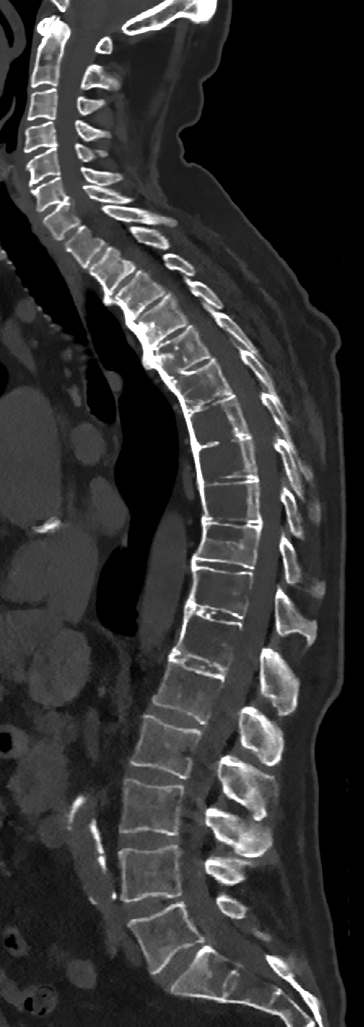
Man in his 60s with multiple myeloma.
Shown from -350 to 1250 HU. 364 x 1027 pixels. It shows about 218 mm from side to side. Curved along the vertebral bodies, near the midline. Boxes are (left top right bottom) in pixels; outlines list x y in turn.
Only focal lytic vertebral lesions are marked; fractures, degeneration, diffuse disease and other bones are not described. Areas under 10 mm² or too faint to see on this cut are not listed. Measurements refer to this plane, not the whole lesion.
Spine CT, sagittal reformat, monoenergetic 40 keV image; low-dose, no contrast.
Vertebrae in view: C1 to L5.
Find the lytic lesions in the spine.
6 mm focal lytic lesion, at (91 73 100 81). 10 mm focal lytic lesion, at (160 343 175 353). Focal lytic lesion, 45 mm, outline (217 404 220 404 227 422 232 426 230 440 240 448 243 468 218 477 204 477 200 452 220 443 210 440 202 444 197 440 191 418 195 413). 30 mm focal lytic lesion, outline (217 485 244 485 246 487 246 513 244 517 222 519 220 516 212 516 208 512 205 488). Focal lytic lesion, 22 mm, at (207 525 243 541). Focal lytic lesion, 36 mm, outline (201 571 238 577 248 574 248 596 243 596 245 602 237 602 237 607 242 610 241 613 223 606 197 602 195 594). Focal lytic lesion, 34 mm, outline (191 617 199 617 212 623 237 626 238 631 233 645 228 645 226 640 219 642 223 651 217 656 206 657 189 651 183 639). 37 mm focal lytic lesion, outline (173 668 181 668 220 681 220 686 216 689 218 692 216 700 209 712 204 714 202 709 197 711 193 707 184 708 177 703 173 705 163 703 166 680).
Total: eight focal lytic lesions. Largest: 45 mm.